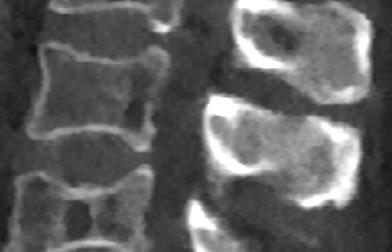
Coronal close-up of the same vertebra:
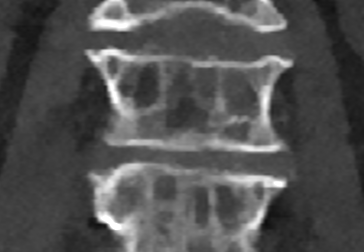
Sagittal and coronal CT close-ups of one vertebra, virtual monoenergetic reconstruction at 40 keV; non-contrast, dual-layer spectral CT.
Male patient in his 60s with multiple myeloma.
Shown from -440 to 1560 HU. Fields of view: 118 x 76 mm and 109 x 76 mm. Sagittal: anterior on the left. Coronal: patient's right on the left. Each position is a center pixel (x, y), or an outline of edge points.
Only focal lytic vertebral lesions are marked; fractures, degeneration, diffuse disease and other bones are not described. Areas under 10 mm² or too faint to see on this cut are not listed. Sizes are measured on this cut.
Lumbar spine.
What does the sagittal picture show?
Focal osteolytic lesion, 1.0 x 0.6 cm, at center (283, 37). Focal osteolytic lesion, 2.4 x 1.4 cm, seen as 2 separate areas, of which the first was measured, center (70, 87) and center (137, 99). Partly visible focal osteolytic lesion, seen as 3 separate areas, center (37, 214), center (77, 219) and outline (110, 196) (117, 199) (112, 219) (127, 231) (126, 240) (116, 235) (107, 235) (99, 228) (99, 219) (105, 214) (105, 204).
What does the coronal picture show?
Partly visible focal osteolytic lesion, at center (137, 6). Focal osteolytic lesion, partly visible, at center (238, 5). Focal osteolytic lesion, 1.3 x 1.0 cm, at center (138, 86). Focal osteolytic lesion, 2.1 x 1.3 cm, seen as 3 separate areas, of which the first was measured, center (188, 100), center (242, 95) and center (235, 131). Focal osteolytic lesion, 0.7 x 0.6 cm, at center (165, 187). 1.0 x 0.8 cm focal osteolytic lesion, seen as 2 separate areas, of which the first was measured, center (227, 200) and center (202, 204).